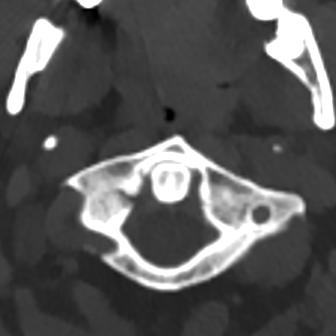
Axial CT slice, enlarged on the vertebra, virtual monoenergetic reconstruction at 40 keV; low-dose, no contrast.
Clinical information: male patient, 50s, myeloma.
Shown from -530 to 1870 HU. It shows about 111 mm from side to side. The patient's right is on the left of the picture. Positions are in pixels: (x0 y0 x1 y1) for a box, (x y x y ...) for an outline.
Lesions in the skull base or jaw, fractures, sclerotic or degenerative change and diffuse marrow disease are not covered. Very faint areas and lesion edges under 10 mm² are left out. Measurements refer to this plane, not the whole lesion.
The slice cuts parts of C1 and C2.
Vertebra: (66 135 305 288).
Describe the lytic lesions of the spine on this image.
No lytic lesion is recorded on this cut.